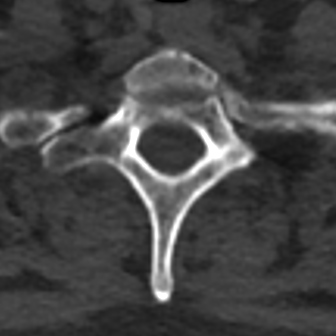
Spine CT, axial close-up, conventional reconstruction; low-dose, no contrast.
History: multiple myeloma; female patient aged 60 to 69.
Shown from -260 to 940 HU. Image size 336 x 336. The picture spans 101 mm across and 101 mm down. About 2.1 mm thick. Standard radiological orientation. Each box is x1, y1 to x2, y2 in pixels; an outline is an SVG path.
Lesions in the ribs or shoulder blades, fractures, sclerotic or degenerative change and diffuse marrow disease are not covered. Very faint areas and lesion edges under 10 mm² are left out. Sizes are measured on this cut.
The slice lies in the cervical and thoracic spine.
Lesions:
No lytic lesion is recorded on this cut.